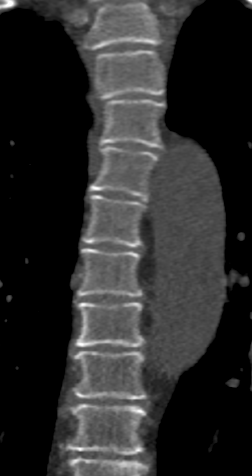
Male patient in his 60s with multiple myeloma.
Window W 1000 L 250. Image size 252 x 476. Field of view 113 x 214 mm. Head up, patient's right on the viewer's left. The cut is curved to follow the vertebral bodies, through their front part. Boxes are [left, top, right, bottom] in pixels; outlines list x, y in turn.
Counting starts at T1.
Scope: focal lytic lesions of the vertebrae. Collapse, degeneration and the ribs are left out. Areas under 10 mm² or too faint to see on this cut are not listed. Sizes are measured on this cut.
Coronal reconstruction of a spine CT, conventional image; unenhanced low-dose dual-energy scan.
Vertebrae in view: T1 to T10.
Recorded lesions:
No lytic lesion was outlined on this cut.